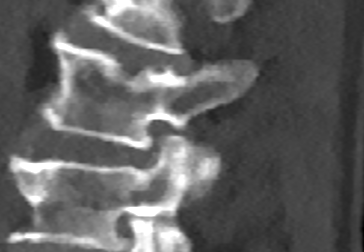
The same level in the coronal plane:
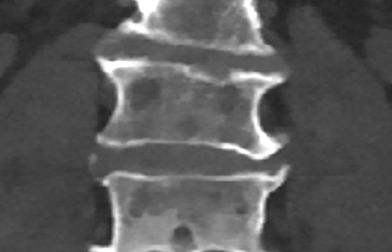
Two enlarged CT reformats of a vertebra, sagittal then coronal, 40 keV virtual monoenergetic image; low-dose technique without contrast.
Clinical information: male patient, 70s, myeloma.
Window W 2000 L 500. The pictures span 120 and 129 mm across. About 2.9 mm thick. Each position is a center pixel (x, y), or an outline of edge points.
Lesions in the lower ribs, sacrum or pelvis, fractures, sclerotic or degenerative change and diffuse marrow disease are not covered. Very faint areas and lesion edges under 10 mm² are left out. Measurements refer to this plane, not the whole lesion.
Lumbar spine.
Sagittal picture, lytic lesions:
- 28 by 10 mm focal osteolytic lesion, outline (91, 71) (97, 71) (106, 85) (123, 86) (125, 98) (132, 98) (147, 92) (152, 96) (154, 103) (137, 102) (134, 104) (135, 109) (130, 109) (129, 105) (121, 100) (99, 102) (82, 93) (76, 85) (76, 76) (86, 79).
- 18 by 6 mm focal osteolytic lesion, outline (215, 82) (219, 82) (222, 87) (208, 100) (196, 103) (184, 111) (176, 111) (170, 106) (178, 97) (190, 92) (199, 84) (206, 83) (213, 86).
- 7 by 4 mm focal osteolytic lesion, at center (48, 215).
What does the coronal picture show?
12 by 9 mm focal osteolytic lesion, at center (145, 93).
9 by 6 mm focal osteolytic lesion, at center (230, 97).
7 by 6 mm focal osteolytic lesion, at center (182, 236).
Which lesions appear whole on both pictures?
The lesion at center (114, 90) (sagittal) is the one at center (145, 93) (coronal): 26 mm front to back, 10 mm side to side, 13 mm tall.